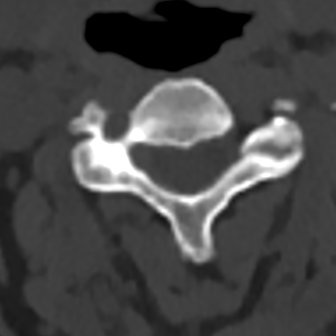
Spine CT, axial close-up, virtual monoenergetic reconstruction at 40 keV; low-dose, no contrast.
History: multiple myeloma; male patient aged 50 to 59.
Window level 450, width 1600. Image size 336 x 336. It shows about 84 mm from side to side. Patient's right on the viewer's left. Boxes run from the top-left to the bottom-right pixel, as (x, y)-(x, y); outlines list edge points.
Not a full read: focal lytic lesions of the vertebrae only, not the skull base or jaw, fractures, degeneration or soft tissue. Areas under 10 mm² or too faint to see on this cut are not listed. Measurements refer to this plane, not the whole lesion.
Region: cervical spine.
Recorded lesions:
No focal lytic lesion is marked on this image.